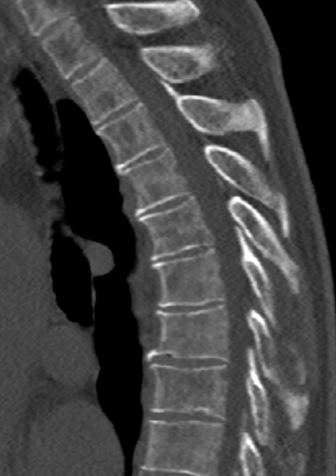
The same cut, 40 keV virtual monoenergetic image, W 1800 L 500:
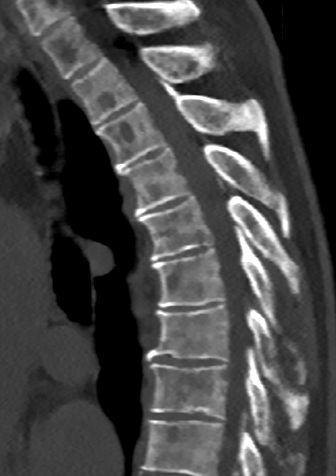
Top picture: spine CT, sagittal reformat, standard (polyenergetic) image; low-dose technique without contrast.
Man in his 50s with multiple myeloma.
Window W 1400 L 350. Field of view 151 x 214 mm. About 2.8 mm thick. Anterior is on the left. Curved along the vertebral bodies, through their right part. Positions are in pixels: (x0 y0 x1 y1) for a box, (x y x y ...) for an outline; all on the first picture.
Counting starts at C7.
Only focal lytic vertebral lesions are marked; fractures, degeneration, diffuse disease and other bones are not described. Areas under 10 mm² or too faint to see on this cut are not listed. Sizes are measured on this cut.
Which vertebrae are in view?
The image shows C7 to T9.
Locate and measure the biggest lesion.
Focal osteolytic lesion, 14 x 3 mm, at (261 335 268 364).
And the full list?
- Focal osteolytic lesion, 11 x 7 mm, at (60 41 75 62); about 40 HU inside.
- Focal osteolytic lesion, 8 x 6 mm, at (99 92 114 106).
- Focal osteolytic lesion, 9 x 5 mm, at (120 124 133 141).
- Focal osteolytic lesion, 7 x 4 mm, at (150 185 161 199).
- Focal osteolytic lesion, 9 x 6 mm, at (166 274 178 294); about 80 HU inside.
- Focal osteolytic lesion, 14 x 3 mm, at (261 335 268 364).
- Focal osteolytic lesion, 8 x 4 mm, at (169 426 178 442).